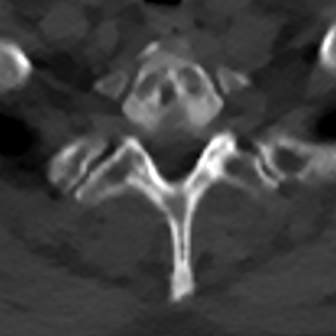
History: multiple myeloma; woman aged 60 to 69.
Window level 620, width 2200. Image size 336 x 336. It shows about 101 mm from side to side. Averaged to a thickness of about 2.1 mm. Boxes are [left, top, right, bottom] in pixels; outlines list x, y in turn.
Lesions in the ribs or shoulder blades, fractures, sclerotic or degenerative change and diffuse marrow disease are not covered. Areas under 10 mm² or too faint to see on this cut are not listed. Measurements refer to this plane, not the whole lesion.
Spine CT, axial close-up, monoenergetic 40 keV image; low-dose, no contrast.
Region: thoracic spine.
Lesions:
Focal lytic lesion, 11 by 8 mm, in 2 parts (size of the first), outline [150, 74, 159, 74, 160, 83, 169, 84, 173, 88, 173, 95, 166, 102, 161, 100, 160, 83, 156, 83, 144, 95, 137, 93, 140, 83] and [182, 68, 199, 92].
In all, one focal lytic lesion on this image.